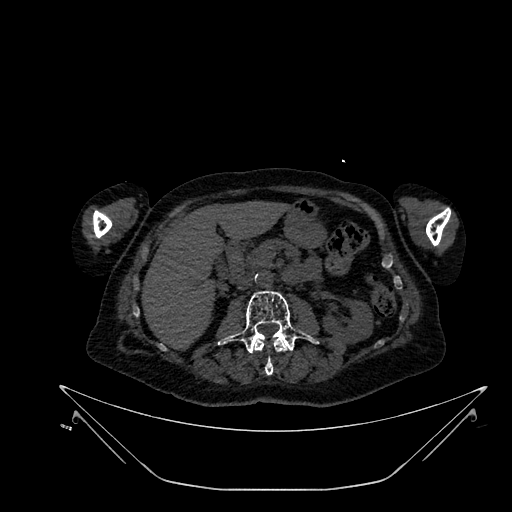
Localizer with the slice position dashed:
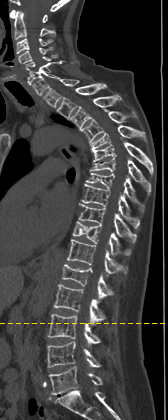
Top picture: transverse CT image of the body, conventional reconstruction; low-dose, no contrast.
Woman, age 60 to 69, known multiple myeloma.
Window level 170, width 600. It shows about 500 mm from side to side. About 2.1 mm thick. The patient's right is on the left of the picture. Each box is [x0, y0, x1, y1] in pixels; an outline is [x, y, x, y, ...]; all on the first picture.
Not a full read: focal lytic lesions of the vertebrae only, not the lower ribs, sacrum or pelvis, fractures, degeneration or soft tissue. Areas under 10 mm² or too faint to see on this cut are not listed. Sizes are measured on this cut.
Levels in the slice: L2 and L3.
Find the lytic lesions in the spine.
26 x 13 mm lytic lesion, in 5 parts (size of the first), [272, 295, 285, 319], [250, 305, 263, 324], [261, 294, 271, 300], [245, 328, 252, 336] and [253, 298, 257, 302]; mean about -20 HU.